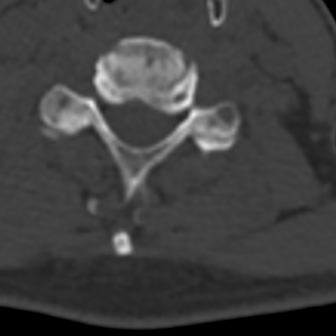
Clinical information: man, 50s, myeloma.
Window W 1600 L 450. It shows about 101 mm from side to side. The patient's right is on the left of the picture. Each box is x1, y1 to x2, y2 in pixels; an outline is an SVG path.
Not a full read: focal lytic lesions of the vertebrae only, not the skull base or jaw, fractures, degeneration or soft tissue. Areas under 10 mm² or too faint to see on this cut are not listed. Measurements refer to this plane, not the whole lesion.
Axial CT slice, enlarged on the vertebra, conventional image; unenhanced low-dose dual-energy scan.
Region: cervical spine.
Findings:
- 5 x 3 mm osteolytic lesion, at x1=220 y1=107 x2=231 y2=121.